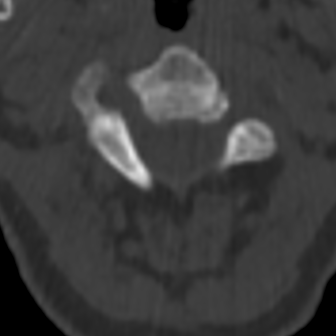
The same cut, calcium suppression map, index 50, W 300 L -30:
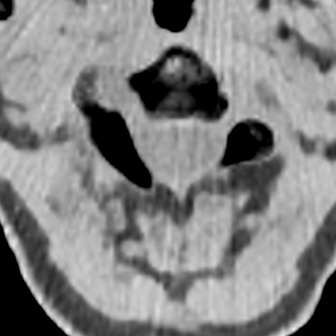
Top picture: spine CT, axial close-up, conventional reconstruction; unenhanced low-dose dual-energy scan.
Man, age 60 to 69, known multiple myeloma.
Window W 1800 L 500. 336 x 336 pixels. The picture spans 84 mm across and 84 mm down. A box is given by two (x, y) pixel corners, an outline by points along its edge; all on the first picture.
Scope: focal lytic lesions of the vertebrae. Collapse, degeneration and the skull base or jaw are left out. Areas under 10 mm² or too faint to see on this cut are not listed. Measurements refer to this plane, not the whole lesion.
The slice cuts parts of C2 and C3.
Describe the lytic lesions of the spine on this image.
No lytic lesion is recorded on this cut.